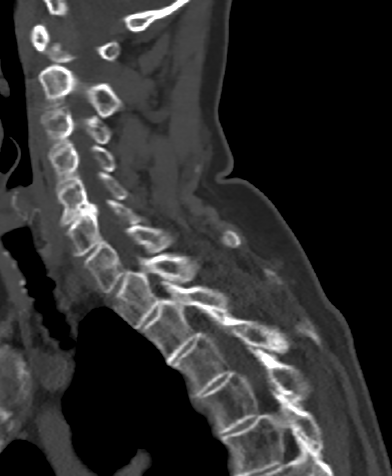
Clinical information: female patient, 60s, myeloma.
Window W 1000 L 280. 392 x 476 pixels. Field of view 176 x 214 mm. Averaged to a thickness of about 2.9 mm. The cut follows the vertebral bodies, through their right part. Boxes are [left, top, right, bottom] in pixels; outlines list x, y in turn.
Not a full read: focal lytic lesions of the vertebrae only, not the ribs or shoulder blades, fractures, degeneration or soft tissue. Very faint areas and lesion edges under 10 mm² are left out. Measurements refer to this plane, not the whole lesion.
Sagittal CT reformat of the spine, monoenergetic 80 keV image; unenhanced low-dose dual-energy scan.
The image shows C1 to T6.
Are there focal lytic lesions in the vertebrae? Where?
| Label | Size on this cut | Position |
|---|---|---|
| focal lytic lesion | 7 mm | [50, 116, 62, 126] |
| focal lytic lesion | 9 mm | [76, 230, 88, 245] |
| focal lytic lesion | 6 mm | [130, 305, 139, 317] |
| focal lytic lesion | 8 mm | [164, 336, 179, 352] |
| focal lytic lesion | 6 mm | [250, 331, 262, 340] |
| focal lytic lesion | 16 mm | outline [222, 390, 228, 391, 233, 401, 239, 404, 244, 411, 240, 417, 230, 423, 223, 419, 225, 413, 221, 410, 223, 404, 217, 396, 219, 391] |
| focal lytic lesion | 11 mm | in 3 parts (size of the first), [248, 432, 268, 451], [260, 420, 270, 428] and [271, 431, 277, 440] |